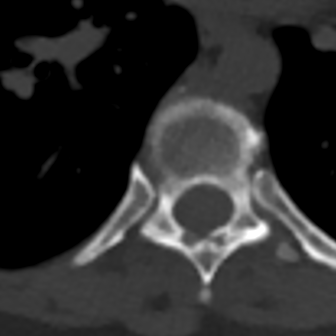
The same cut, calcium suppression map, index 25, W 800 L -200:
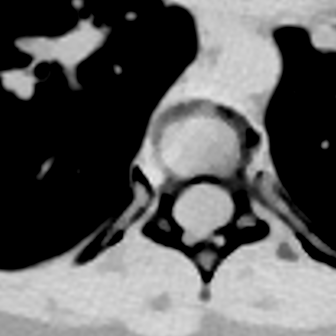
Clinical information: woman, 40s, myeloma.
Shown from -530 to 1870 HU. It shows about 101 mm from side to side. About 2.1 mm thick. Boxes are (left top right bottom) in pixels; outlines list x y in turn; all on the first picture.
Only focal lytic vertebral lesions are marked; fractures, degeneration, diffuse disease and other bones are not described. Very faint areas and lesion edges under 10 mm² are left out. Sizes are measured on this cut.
Top picture: axial CT of the spine, zoomed in, monoenergetic 40 keV image; low-dose, no contrast.
Thoracic spine.
The slice cuts parts of T8 and T9.
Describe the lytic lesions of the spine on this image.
No lytic lesion is recorded on this cut.